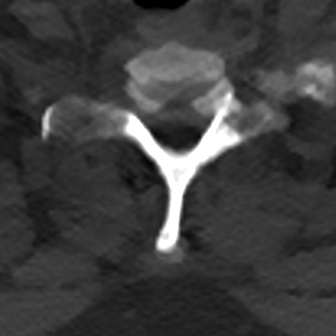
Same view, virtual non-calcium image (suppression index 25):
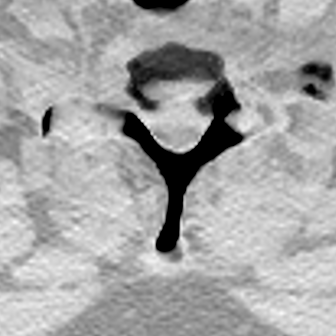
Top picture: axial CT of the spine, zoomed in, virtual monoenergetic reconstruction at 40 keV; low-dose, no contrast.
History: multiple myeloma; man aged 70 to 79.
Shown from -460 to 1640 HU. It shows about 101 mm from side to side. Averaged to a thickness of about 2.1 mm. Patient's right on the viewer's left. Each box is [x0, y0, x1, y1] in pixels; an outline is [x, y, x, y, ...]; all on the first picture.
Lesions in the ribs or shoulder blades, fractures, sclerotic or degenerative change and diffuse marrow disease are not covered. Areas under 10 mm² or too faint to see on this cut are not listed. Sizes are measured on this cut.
Region: cervical and thoracic spine.
Levels in the slice: C7 and T1.
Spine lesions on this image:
No lytic lesion was outlined on this cut.